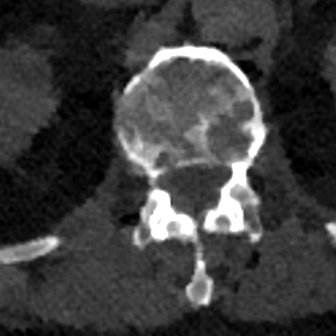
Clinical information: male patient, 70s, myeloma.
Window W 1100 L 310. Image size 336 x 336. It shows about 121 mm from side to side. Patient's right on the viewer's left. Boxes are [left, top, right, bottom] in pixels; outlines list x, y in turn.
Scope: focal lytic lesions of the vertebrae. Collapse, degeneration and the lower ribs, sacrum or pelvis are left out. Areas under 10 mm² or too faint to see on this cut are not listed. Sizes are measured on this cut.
Axial CT of the spine, zoomed in, 40 keV virtual monoenergetic image; low-dose, no contrast.
Region: thoracic and lumbar spine.
Vertebra: [116, 47, 264, 246].
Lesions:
Osteolytic lesion, 5 x 4 mm, at [156, 153, 169, 165].
Osteolytic lesion, 6 x 3 mm, at [184, 142, 193, 157].
Osteolytic lesion, 18 x 13 mm, outline [241, 104, 250, 105, 250, 116, 246, 119, 239, 119, 236, 127, 232, 129, 236, 133, 242, 134, 247, 139, 247, 143, 239, 148, 228, 146, 225, 138, 208, 134, 214, 126, 221, 124, 223, 117, 233, 120, 238, 115].